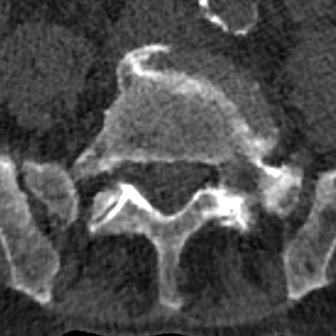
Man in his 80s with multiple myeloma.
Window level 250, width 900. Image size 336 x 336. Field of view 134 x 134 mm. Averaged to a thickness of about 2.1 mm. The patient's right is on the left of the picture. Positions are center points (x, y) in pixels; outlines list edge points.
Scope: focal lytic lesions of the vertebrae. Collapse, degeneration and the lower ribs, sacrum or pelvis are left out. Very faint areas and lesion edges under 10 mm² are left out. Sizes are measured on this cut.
Transverse CT image centered on the spine, conventional reconstruction; low-dose, no contrast.
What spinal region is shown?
Lumbar spine.
The slice passes through L5.
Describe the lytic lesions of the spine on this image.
- 0.7 x 0.5 cm focal osteolytic lesion, at center (136, 140).